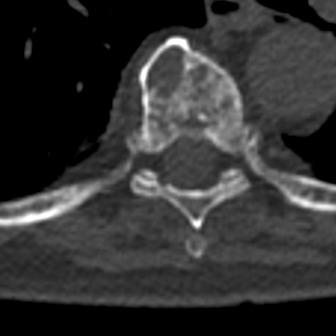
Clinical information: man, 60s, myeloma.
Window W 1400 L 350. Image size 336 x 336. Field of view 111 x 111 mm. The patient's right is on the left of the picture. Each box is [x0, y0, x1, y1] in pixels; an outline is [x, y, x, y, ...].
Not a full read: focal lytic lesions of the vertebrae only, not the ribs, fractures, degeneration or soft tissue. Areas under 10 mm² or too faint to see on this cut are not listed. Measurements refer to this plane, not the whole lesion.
Spine CT, axial close-up, conventional image; low-dose, no contrast.
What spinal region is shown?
The slice lies in the thoracic spine.
The vertebra's cross-section is at [130, 39, 249, 227].
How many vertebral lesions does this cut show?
Three focal lytic lesions.
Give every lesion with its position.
- 16 mm focal lytic lesion, at [146, 48, 182, 94].
- 8 mm focal lytic lesion, at [182, 116, 206, 127].
- 6 mm focal lytic lesion, at [195, 66, 206, 81].